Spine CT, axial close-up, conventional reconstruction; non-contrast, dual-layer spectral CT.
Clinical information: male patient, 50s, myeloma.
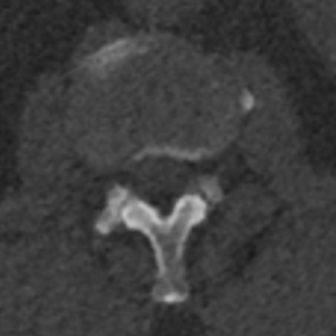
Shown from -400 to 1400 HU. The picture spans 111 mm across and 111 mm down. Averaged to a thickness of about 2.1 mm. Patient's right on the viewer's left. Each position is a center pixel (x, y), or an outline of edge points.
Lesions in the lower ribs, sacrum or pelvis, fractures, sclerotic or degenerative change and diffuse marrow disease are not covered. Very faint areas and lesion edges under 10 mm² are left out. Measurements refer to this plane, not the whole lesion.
The slice lies in the lumbar spine.
Levels in the slice: L1 and L2.
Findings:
No lytic lesion is recorded on this cut.